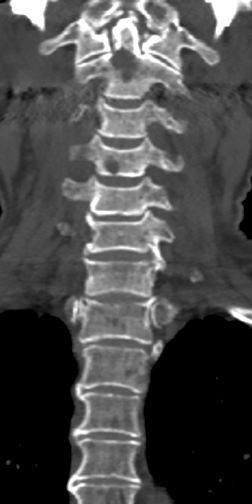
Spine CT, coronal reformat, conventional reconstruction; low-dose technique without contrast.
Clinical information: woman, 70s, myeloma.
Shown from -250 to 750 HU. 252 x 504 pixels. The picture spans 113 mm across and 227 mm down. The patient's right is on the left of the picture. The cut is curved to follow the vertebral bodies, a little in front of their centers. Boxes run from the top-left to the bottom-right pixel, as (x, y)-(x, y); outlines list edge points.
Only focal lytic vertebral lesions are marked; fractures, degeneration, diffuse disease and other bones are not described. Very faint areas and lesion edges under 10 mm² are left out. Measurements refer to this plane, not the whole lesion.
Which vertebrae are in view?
Vertebrae in view: C1 to T5.
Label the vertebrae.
C1: (38, 19)-(220, 68); C2: (75, 16)-(189, 98); C3: (73, 98)-(185, 138); C4: (71, 135)-(183, 176); C5: (62, 177)-(171, 215); C6: (59, 212)-(174, 257); C7: (84, 259)-(200, 296); T1: (78, 299)-(152, 344); T2: (77, 345)-(148, 392); T3: (73, 393)-(139, 436); T4: (71, 439)-(139, 481); T5: (69, 484)-(139, 503)
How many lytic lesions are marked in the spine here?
Eight osteolytic lesions.
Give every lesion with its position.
- Osteolytic lesion, 15 x 11 mm, at (110, 49)-(139, 82); mean about 70 HU.
- Osteolytic lesion, 8 x 5 mm, at (105, 156)-(118, 173).
- Osteolytic lesion, 6 x 3 mm, at (91, 306)-(102, 313).
- Osteolytic lesion, 6 x 3 mm, at (106, 318)-(118, 324).
- Osteolytic lesion, 5 x 3 mm, at (125, 369)-(135, 376).
- Osteolytic lesion, 11 x 5 mm, at (108, 415)-(131, 426).
- Osteolytic lesion, 13 x 6 mm, at (104, 452)-(128, 472).
- Osteolytic lesion, partly visible, seen as 2 separate areas, (106, 491)-(116, 503) and (119, 492)-(124, 503).